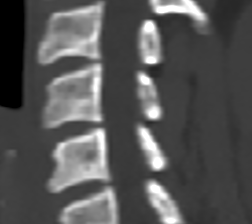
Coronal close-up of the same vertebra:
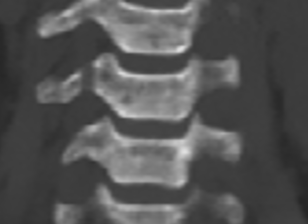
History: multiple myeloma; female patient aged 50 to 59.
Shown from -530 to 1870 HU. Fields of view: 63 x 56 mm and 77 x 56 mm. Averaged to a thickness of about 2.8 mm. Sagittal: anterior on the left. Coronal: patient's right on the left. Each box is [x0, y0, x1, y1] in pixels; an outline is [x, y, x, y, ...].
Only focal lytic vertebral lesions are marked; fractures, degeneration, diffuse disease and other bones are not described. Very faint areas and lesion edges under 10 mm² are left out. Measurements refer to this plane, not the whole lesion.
Two enlarged CT reformats of a vertebra, sagittal then coronal, monoenergetic 40 keV image; non-contrast, dual-layer spectral CT.
The pictures show the cervical spine.
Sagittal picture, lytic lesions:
No focal lytic lesion is marked on this image.
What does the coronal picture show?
No lytic lesion was outlined on this cut.